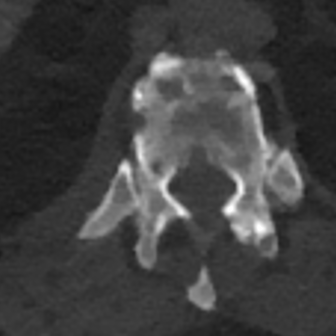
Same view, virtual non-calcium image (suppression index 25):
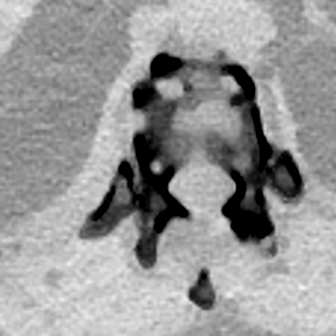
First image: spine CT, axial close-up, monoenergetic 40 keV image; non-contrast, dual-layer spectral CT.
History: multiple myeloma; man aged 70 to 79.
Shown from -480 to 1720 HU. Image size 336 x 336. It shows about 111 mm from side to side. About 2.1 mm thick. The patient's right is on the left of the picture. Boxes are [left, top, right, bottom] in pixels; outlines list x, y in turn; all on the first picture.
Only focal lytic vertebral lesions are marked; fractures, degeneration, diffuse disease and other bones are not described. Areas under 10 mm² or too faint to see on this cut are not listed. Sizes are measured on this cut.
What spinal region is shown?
The slice lies in the thoracic spine.
Levels in the slice: T11 and T12.
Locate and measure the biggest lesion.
10 x 7 mm focal lytic lesion, outline [159, 79, 164, 82, 179, 80, 182, 83, 182, 95, 167, 99, 157, 86].
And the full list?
5 x 3 mm focal lytic lesion, at [136, 115, 144, 128].
10 x 7 mm focal lytic lesion, outline [159, 79, 164, 82, 179, 80, 182, 83, 182, 95, 167, 99, 157, 86].
7 x 4 mm focal lytic lesion, at [222, 76, 238, 90].